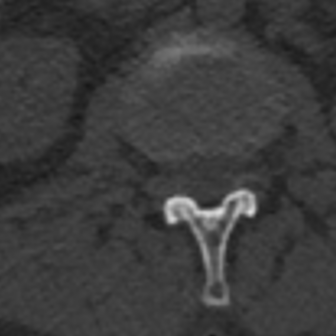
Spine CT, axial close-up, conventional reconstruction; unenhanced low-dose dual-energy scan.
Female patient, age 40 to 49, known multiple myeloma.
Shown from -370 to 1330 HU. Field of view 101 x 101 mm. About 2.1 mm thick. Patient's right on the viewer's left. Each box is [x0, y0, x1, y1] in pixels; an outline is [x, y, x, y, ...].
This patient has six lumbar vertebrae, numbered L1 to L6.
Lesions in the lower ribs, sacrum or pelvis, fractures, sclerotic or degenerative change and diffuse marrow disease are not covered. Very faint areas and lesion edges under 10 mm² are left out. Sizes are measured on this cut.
The slice lies in the lumbar spine.
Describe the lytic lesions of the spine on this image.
No lytic lesion was outlined on this cut.